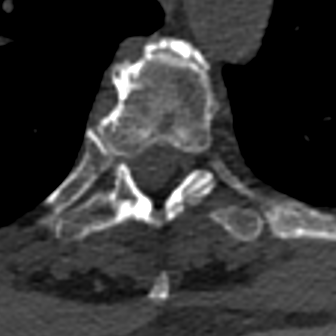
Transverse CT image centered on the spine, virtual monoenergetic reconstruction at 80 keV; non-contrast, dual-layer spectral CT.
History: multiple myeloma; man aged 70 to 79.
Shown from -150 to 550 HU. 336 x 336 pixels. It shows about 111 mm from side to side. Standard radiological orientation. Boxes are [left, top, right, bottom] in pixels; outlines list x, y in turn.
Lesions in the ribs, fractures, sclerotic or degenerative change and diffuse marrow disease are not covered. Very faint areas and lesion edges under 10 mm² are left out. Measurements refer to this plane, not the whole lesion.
The slice lies in the thoracic spine.
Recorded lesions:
Lytic lesion, 18 mm, at [172, 69, 203, 119].
Summary: one lytic lesion.